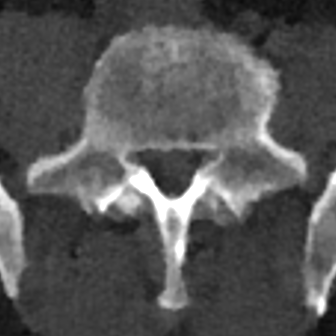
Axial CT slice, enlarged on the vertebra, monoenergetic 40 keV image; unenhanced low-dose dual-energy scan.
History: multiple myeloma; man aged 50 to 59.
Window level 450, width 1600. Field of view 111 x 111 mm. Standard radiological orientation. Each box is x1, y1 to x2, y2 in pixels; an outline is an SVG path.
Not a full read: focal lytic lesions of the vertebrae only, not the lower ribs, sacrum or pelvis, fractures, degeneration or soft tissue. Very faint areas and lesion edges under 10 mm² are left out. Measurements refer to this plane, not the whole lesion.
The slice lies in the lumbar spine.
The vertebra's cross-section is at x1=27 y1=27 x2=305 y2=307.
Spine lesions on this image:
No focal lytic lesion is marked on this image.